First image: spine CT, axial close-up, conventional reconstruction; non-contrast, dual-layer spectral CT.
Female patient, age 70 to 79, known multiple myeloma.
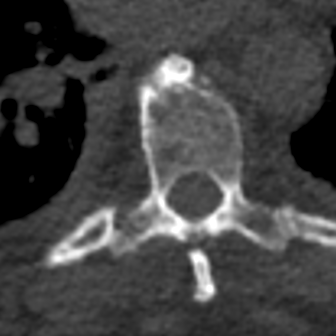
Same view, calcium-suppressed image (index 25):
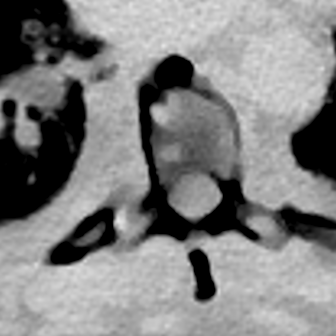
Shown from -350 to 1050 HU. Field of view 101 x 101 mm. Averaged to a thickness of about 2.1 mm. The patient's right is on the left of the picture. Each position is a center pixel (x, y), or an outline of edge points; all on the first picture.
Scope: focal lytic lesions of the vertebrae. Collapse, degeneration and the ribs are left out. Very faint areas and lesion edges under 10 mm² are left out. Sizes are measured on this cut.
Region: thoracic spine.
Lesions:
[{"label": "osteolytic lesion", "size": "0.8 x 0.6 cm", "location": "center (171, 150)"}]